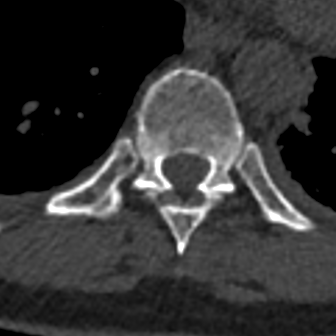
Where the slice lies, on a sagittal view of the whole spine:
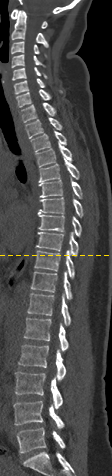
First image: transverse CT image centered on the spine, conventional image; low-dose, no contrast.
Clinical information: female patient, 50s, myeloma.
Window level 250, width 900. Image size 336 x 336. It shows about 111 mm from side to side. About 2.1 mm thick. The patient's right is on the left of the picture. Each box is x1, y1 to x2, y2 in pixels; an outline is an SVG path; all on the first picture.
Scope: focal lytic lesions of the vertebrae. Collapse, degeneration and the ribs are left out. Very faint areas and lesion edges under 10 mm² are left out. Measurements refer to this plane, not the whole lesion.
Levels in the slice: T9 and T10.
Vertebra: x1=134 y1=70 x2=243 y2=194.
Recorded lesions:
No lytic lesion is recorded on this cut.